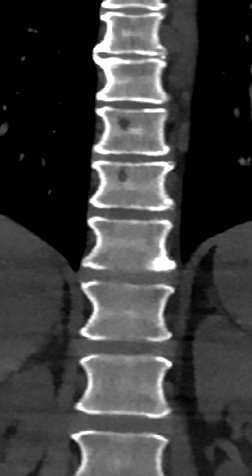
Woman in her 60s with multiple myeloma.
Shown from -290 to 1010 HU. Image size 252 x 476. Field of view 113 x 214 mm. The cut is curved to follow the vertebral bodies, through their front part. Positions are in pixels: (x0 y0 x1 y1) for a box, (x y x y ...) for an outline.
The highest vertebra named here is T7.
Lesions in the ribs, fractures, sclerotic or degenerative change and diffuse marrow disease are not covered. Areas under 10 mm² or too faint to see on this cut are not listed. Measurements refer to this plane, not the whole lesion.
Coronal reconstruction of a spine CT, virtual monoenergetic reconstruction at 40 keV; low-dose, no contrast.
Vertebrae in view: T7 to L3.
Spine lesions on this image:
- 0.6 x 0.5 cm focal lytic lesion, at (118 117 130 127).
- 0.6 x 0.4 cm focal lytic lesion, at (118 169 126 181).
- 0.6 x 0.4 cm focal lytic lesion, at (151 291 160 302).